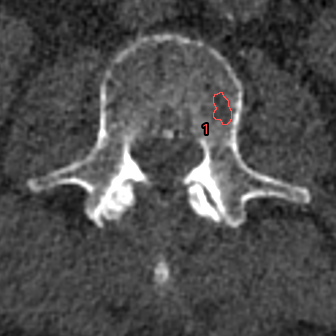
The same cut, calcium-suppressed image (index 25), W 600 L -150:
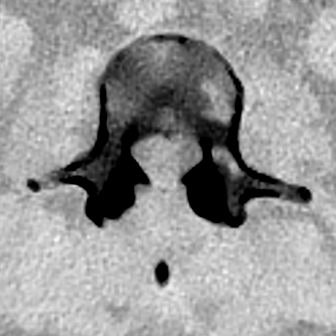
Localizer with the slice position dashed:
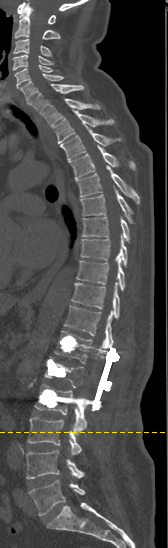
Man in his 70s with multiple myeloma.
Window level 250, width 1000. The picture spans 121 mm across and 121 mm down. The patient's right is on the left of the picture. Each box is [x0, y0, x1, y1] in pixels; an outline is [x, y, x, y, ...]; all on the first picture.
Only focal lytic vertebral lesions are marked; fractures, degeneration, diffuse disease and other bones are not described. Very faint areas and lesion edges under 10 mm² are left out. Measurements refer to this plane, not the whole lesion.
First image: transverse CT image centered on the spine, conventional reconstruction; low-dose technique without contrast.
Levels in the slice: L2 and L3.
Vertebra: [27, 35, 311, 227].
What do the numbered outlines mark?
1. Focal osteolytic lesion, 11 mm, at [214, 93, 230, 123]; mean about 20 HU.